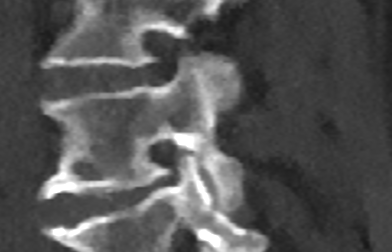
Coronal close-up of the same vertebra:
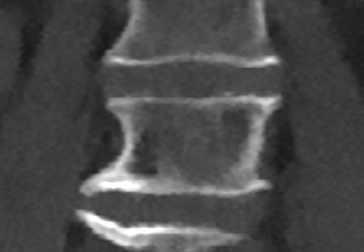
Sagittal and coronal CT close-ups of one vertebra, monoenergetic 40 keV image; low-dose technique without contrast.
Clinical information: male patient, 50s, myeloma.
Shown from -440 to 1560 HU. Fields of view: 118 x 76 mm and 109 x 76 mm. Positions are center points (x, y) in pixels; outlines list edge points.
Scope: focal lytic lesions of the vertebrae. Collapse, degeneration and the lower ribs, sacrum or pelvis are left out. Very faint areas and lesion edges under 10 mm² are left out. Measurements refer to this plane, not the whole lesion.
The pictures show the lumbar spine.
Centered on L4. Also in view: L3 and L5.
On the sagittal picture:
Lytic lesion, 6 by 4 mm, at center (178, 11). 10 by 6 mm lytic lesion, at center (87, 170).
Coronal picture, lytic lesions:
16 by 10 mm lytic lesion, at center (229, 135).